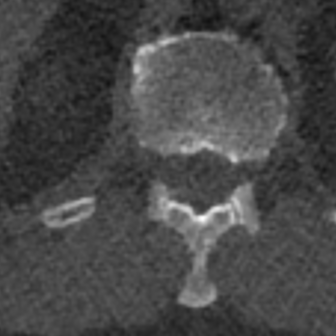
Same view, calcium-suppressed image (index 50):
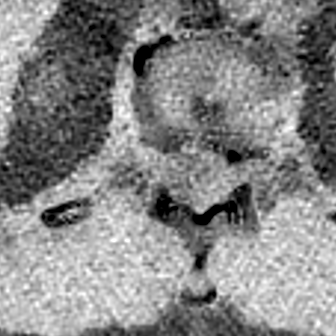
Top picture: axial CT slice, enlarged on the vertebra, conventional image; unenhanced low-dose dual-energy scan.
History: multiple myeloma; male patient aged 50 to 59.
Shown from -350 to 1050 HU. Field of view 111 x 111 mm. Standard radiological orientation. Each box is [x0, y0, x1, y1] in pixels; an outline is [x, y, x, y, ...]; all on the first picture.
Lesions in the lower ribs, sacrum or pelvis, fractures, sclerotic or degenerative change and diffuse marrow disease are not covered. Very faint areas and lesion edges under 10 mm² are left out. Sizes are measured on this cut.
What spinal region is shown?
Thoracic and lumbar spine.
The vertebra's cross-section is at [131, 32, 286, 231].
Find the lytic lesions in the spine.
No focal lytic lesion is marked on this image.